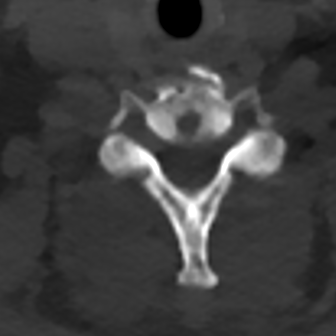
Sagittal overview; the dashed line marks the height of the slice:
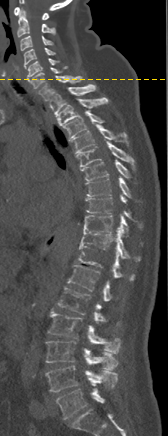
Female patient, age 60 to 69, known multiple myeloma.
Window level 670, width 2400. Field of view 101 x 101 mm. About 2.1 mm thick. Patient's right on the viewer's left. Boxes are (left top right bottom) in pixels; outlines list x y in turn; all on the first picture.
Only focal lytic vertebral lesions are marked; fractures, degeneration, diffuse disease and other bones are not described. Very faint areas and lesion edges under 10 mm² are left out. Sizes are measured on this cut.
Top picture: axial CT of the spine, zoomed in, monoenergetic 40 keV image; unenhanced low-dose dual-energy scan.
The slice cuts parts of C6 and C7.
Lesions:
Osteolytic lesion, 8 mm, at (176 111 200 135).